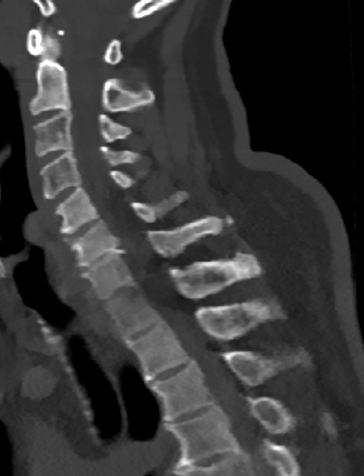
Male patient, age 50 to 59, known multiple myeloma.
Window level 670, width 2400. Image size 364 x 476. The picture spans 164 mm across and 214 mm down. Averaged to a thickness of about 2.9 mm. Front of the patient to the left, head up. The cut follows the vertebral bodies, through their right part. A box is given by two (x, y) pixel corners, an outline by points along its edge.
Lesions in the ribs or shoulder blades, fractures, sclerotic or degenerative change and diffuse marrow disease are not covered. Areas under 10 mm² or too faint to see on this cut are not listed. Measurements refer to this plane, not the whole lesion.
Sagittal reconstruction of a spine CT, monoenergetic 40 keV image; low-dose, no contrast.
The image shows C1 to T5.
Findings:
Focal lytic lesion, 6 by 4 mm, at (55, 118)-(65, 130).
Total: one focal lytic lesion.